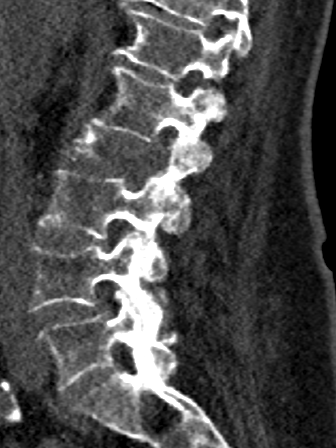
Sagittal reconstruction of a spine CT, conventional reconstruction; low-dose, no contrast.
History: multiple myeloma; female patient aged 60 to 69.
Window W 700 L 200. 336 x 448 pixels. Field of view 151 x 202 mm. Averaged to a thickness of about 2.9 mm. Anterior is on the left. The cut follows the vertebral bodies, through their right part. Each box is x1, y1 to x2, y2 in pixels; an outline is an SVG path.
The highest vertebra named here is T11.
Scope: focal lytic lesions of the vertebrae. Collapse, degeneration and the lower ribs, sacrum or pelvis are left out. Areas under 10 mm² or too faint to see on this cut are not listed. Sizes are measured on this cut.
Levels shown: T11 to L5.
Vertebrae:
T11: x1=131 y1=0 x2=251 y2=54
T12: x1=115 y1=9 x2=234 y2=120
L1: x1=93 y1=66 x2=213 y2=168
L2: x1=73 y1=126 x2=209 y2=186
L3: x1=39 y1=171 x2=187 y2=280
L4: x1=31 y1=232 x2=162 y2=334
L5: x1=39 y1=292 x2=177 y2=389
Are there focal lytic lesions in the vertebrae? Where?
| Finding | Size | Location |
|---|---|---|
| lytic lesion | 9 mm | x1=112 y1=106 x2=126 y2=125 |
| lytic lesion | 25 mm | outline M69 177L93 183H109L115 189L112 198L117 205L113 209H106L98 202L96 196L88 202L84 209L90 210L89 217L92 222L90 225H82L76 216L83 218L84 214L79 207H75L76 203L72 200L70 195L72 189L67 186Z |